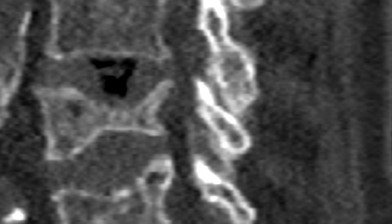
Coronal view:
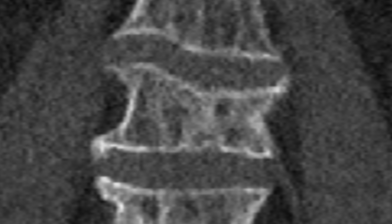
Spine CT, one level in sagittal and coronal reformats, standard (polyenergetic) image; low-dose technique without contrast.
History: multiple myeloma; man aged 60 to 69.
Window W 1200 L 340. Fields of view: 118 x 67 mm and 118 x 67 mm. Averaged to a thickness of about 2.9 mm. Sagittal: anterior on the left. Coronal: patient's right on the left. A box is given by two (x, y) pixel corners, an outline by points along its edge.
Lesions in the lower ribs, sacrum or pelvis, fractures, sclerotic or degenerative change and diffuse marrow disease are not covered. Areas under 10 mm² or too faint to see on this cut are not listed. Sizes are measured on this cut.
Lumbar spine.
Centered on L4. Neighbors in view: L3 and L5.
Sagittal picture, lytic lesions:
Partly shown osteolytic lesion, at (59, 0)-(95, 51); about 40 HU inside. Osteolytic lesion, 5 by 3 mm, at (58, 136)-(73, 147). 5 by 4 mm osteolytic lesion, at (71, 102)-(83, 117). Partly shown osteolytic lesion, at (67, 196)-(109, 223); about 70 HU inside.
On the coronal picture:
Osteolytic lesion, partly shown, at (202, 0)-(259, 46); about 30 HU inside. Osteolytic lesion, 21 by 7 mm, in 2 parts (size of the first), outline (146, 73) (151, 75) (154, 83) (142, 114) (151, 119) (152, 125) (148, 131) (148, 142) (140, 143) (127, 138) (127, 127) (140, 103) (140, 87) and (166, 99)-(187, 137); about 70 HU inside. Osteolytic lesion, 5 by 4 mm, at (214, 100)-(227, 115). 5 by 4 mm osteolytic lesion, at (225, 129)-(239, 141). Osteolytic lesion, 7 by 5 mm, at (140, 198)-(158, 217). Partly shown osteolytic lesion, at (179, 195)-(230, 223); about 80 HU inside.
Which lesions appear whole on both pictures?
Sagittal (58, 136)-(73, 147) matches coronal (225, 129)-(239, 141); AP 5 mm, transverse 4 mm, craniocaudal 4 mm.
The lesion at (71, 102)-(83, 117) (sagittal) is the one at (214, 100)-(227, 115) (coronal): 4 mm front to back, 4 mm side to side, 5 mm tall.